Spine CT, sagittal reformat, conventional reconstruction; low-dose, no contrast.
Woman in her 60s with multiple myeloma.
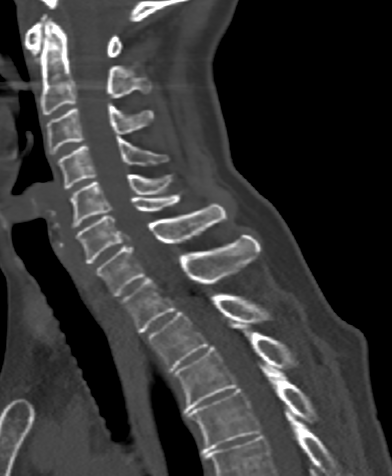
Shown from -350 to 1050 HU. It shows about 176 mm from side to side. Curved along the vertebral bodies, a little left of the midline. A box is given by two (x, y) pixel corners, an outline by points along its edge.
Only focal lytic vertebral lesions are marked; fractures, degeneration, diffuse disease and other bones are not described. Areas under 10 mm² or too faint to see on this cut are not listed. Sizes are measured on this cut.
The image shows C1 to T5.
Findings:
| Label | Size on this cut | Position |
|---|---|---|
| lytic lesion | 0.7 x 0.3 cm | (78, 199)-(85, 213) |
| lytic lesion | 0.7 x 0.4 cm | (191, 386)-(199, 400) |
| lytic lesion | 0.6 x 0.3 cm | (210, 421)-(217, 432) |